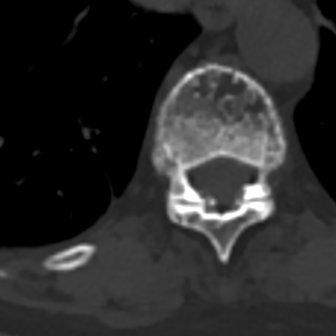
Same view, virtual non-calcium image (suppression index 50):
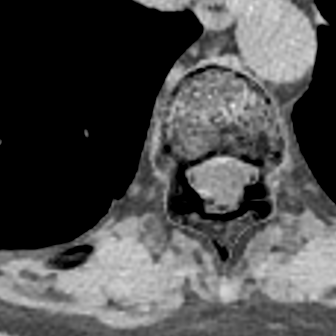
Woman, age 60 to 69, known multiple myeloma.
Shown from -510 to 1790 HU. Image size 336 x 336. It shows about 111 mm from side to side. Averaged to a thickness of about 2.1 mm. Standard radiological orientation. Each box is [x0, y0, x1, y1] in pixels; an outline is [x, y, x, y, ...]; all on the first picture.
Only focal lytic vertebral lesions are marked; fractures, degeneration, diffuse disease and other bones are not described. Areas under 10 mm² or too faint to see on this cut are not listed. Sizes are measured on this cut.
First image: axial CT of the spine, zoomed in, monoenergetic 40 keV image; low-dose, no contrast.
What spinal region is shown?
Thoracic spine.
Levels in the slice: T11 and T12.
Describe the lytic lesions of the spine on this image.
1.2 x 0.8 cm focal lytic lesion, in 3 parts (size of the first), outline [221, 75, 230, 75, 233, 83, 242, 81, 246, 86, 242, 94, 225, 94, 213, 103, 217, 79], outline [258, 98, 263, 105, 263, 111, 258, 114, 261, 122, 258, 130, 250, 115, 244, 111, 248, 104, 253, 104] and [191, 75, 210, 97].